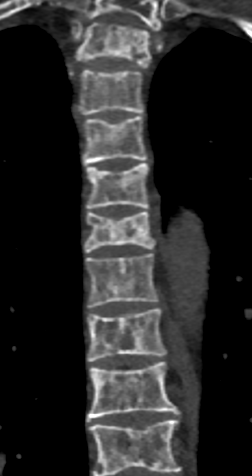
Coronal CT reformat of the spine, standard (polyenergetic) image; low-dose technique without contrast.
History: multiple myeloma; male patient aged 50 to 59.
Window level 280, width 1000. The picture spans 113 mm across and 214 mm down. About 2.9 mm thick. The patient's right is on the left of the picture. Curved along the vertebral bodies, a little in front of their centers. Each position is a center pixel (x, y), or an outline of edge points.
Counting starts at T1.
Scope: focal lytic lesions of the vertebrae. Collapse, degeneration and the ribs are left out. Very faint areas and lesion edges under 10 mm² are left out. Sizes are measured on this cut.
Vertebrae in view: T1 to T10.
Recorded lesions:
[{"label": "focal osteolytic lesion", "size": "partly visible", "location": "seen as 2 separate areas, center (132, 7) and center (128, 17)"},
{"label": "focal osteolytic lesion", "size": "1.1 x 0.5 cm", "location": "center (97, 37)"},
{"label": "focal osteolytic lesion", "size": "0.6 x 0.4 cm", "location": "center (138, 54)"},
{"label": "focal osteolytic lesion", "size": "0.6 x 0.3 cm", "location": "center (131, 93)"},
{"label": "focal osteolytic lesion", "size": "1.1 x 0.8 cm", "location": "center (128, 141)"},
{"label": "focal osteolytic lesion", "size": "1.6 x 1.2 cm", "location": "outline (114, 174) (121, 178) (118, 182) (120, 185) (116, 188) (122, 190) (125, 193) (125, 197) (122, 199) (109, 199) (105, 196) (100, 202) (95, 202) (95, 197) (98, 195) (98, 183) (100, 180) (107, 175)"},
{"label": "focal osteolytic lesion", "size": "1.2 x 1.0 cm", "location": "seen as 2 separate areas, of which the first was measured, outline (99, 321) (116, 322) (117, 327) (111, 343) (104, 338) (105, 335) (103, 333) (96, 332) (96, 323) and center (126, 338)"},
{"label": "focal osteolytic lesion", "size": "0.7 x 0.3 cm", "location": "center (137, 321)"},
{"label": "focal osteolytic lesion", "size": "1.6 x 0.8 cm", "location": "seen as 3 separate areas, of which the first was measured, outline (144, 374) (148, 374) (157, 385) (158, 395) (153, 402) (146, 407) (140, 407) (139, 405) (142, 402) (148, 402) (150, 400) (144, 393) (150, 387) (150, 383) (143, 376), center (128, 399) and center (105, 401)"},
{"label": "focal osteolytic lesion", "size": "0.4 x 0.2 cm", "location": "center (98, 468)"},
{"label": "focal osteolytic lesion", "size": "1.4 x 1.0 cm", "location": "outline (120, 432) (124, 432) (131, 441) (131, 445) (127, 448) (130, 453) (120, 452) (114, 445) (110, 446) (110, 452) (107, 453) (102, 445) (102, 440) (109, 438) (113, 442) (115, 440) (114, 438) (116, 438)"},
{"label": "focal osteolytic lesion", "size": "1.9 x 0.9 cm", "location": "outline (159, 426) (166, 427) (165, 430) (160, 432) (160, 438) (164, 445) (153, 450) (153, 462) (147, 464) (139, 457) (141, 445) (143, 441) (146, 441) (150, 445) (154, 443) (152, 438) (154, 429)"}]